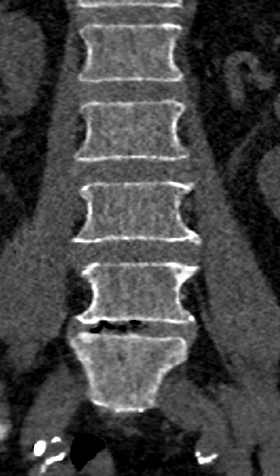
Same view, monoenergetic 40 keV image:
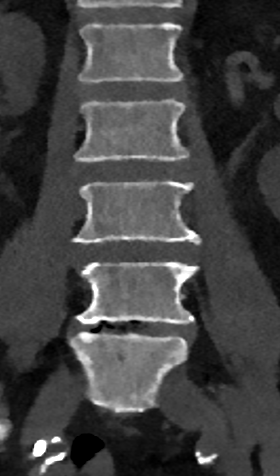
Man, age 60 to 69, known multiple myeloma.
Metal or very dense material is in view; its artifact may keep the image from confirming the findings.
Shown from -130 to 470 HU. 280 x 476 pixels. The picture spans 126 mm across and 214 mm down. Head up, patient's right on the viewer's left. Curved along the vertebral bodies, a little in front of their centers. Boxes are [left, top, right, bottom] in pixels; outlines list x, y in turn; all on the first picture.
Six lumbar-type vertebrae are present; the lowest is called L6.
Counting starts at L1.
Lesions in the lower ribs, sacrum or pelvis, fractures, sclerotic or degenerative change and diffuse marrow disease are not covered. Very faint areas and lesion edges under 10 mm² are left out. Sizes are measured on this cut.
Top picture: coronal CT reformat of the spine, conventional reconstruction; unenhanced low-dose dual-energy scan.
The image shows L1 to L6.
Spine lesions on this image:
No lytic lesion was outlined on this cut.